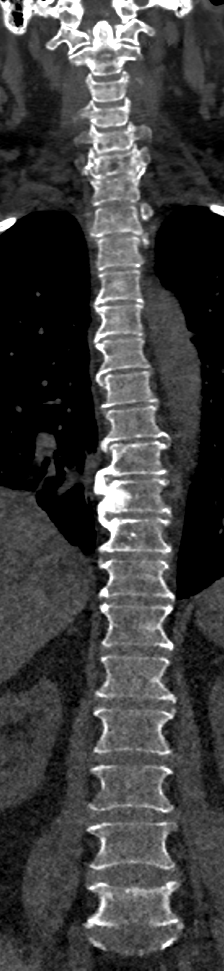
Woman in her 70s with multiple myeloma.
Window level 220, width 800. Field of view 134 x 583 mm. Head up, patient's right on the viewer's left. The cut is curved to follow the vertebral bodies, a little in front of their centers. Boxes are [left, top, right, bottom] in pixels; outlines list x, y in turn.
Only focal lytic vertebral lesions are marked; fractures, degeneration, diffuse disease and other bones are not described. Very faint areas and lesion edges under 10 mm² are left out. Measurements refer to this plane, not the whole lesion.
Coronal CT reformat of the spine, standard (polyenergetic) image; non-contrast, dual-layer spectral CT.
Levels shown: C1 to L5.
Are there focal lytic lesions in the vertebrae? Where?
| Finding | Size | Location |
|---|---|---|
| focal lytic lesion | 6 x 4 mm | [105, 66, 113, 72] |
| focal lytic lesion | 8 x 4 mm | [107, 140, 118, 146] |
| focal lytic lesion | 6 x 4 mm | [109, 163, 118, 170] |
| focal lytic lesion | 7 x 4 mm | [105, 276, 113, 286] |
| focal lytic lesion | 8 x 5 mm | [126, 313, 136, 323] |
| focal lytic lesion | 6 x 4 mm | [106, 346, 112, 354] |
| focal lytic lesion | 9 x 6 mm | [135, 415, 145, 426] |
| focal lytic lesion | 11 x 9 mm, mean about 90 HU | [116, 456, 134, 471] |
| focal lytic lesion | 10 x 5 mm | [116, 536, 131, 543] |
| focal lytic lesion | 12 x 7 mm, mean about 60 HU | [145, 532, 156, 550] |